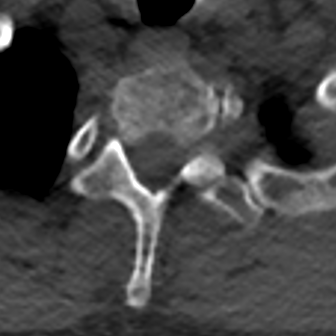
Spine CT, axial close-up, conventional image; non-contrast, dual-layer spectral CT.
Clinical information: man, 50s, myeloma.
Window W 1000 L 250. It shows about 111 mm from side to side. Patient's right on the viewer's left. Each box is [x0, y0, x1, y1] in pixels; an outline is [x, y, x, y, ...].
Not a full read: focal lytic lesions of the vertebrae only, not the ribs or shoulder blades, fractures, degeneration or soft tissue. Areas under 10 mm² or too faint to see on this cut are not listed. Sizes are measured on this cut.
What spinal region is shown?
Region: thoracic spine.
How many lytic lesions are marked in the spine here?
One focal lytic lesion.
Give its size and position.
Focal lytic lesion, 14 x 9 mm, outline [167, 72, 172, 72, 175, 77, 182, 78, 198, 91, 199, 94, 195, 96, 193, 106, 178, 108, 186, 91, 175, 88, 174, 84, 168, 81, 164, 84, 163, 76].